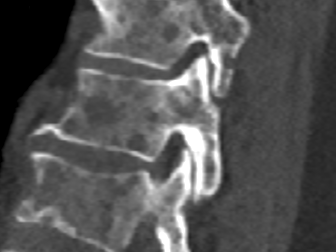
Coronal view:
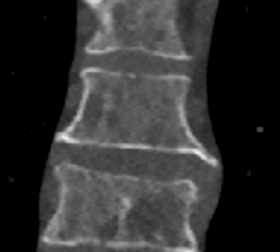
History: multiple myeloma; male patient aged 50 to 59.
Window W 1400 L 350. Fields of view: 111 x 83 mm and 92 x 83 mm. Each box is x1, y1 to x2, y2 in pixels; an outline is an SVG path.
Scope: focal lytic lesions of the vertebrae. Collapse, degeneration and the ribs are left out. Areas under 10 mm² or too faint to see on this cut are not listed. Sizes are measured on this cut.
Two enlarged CT reformats of a vertebra, sagittal then coronal, conventional image; low-dose, no contrast.
Thoracic spine.
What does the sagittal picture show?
Partly visible focal lytic lesion, at x1=146 y1=0 x2=160 y2=15. Focal lytic lesion, 0.6 x 0.5 cm, at x1=164 y1=25 x2=178 y2=41. 0.6 x 0.5 cm focal lytic lesion, at x1=64 y1=118 x2=79 y2=133. 1.4 x 1.0 cm focal lytic lesion, at x1=82 y1=90 x2=116 y2=128. 0.7 x 0.6 cm focal lytic lesion, at x1=126 y1=133 x2=145 y2=150. 1.5 x 0.8 cm focal lytic lesion, outline M50 162L57 163L65 179L60 183H53L47 192L40 195L47 203L40 205L32 191L43 182L48 173L46 165Z. 2.4 x 1.2 cm focal lytic lesion, outline M130 175H136L137 180L124 195L118 196L113 201V207L110 210L112 221L106 234L107 240L103 241L97 232L101 225L99 218L103 211L99 202L109 191L97 184L108 177H113L119 184H123Z.
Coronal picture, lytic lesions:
Focal lytic lesion, 1.4 x 0.6 cm, seen as 2 separate areas, of which the first was measured, x1=115 y1=5 x2=135 y2=46 and x1=139 y1=29 x2=165 y2=48. Focal lytic lesion, 1.5 x 0.6 cm, at x1=83 y1=83 x2=105 y2=126. 1.0 x 0.7 cm focal lytic lesion, seen as 2 separate areas, of which the first was measured, x1=146 y1=126 x2=176 y2=146 and x1=106 y1=111 x2=120 y2=131. 1.6 x 0.6 cm focal lytic lesion, outline M75 193H78L82 200L77 209L78 224L70 235L62 239L59 237V232L68 228L65 217L67 211L72 209L68 201L74 197Z. Focal lytic lesion, 0.9 x 0.7 cm, at x1=95 y1=215 x2=117 y2=239. Focal lytic lesion, 2.1 x 1.8 cm, outline M168 183V190L175 199L182 202L179 211V234L182 242L175 246H170L160 233L155 232L146 240L140 235H132L127 228V216L141 193L160 194Z.
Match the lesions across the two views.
Sagittal x1=82 y1=90 x2=116 y2=128 matches coronal x1=83 y1=83 x2=105 y2=126; AP 11 mm, transverse 7 mm, craniocaudal 14 mm.
Sagittal x1=97 y1=175 x2=137 y2=241 matches coronal x1=95 y1=215 x2=117 y2=239; AP 13 mm, transverse 7 mm, craniocaudal 22 mm.